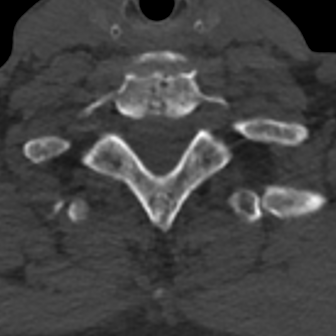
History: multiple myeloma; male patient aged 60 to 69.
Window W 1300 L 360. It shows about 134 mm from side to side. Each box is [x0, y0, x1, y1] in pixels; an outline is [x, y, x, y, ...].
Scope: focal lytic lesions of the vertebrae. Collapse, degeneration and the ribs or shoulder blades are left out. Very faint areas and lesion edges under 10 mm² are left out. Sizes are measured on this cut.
Axial CT of the spine, zoomed in, conventional reconstruction; low-dose, no contrast.
Cervical and thoracic spine.
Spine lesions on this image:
No lytic lesion was outlined on this cut.